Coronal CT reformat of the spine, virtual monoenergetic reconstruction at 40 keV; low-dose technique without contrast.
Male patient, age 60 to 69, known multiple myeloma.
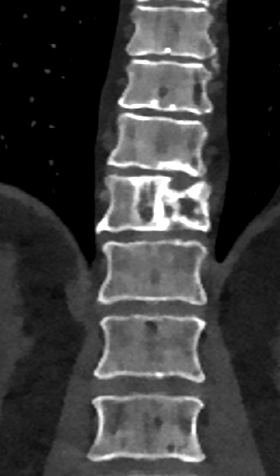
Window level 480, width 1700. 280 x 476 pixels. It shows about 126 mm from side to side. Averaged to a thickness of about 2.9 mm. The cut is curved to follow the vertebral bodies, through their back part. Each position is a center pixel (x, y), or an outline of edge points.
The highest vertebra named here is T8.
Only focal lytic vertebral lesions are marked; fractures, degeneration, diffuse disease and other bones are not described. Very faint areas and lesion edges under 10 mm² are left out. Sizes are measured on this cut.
Vertebrae in view: T8 to L2.
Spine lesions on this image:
Lytic lesion, 9 x 4 mm, at center (198, 93). 10 x 7 mm lytic lesion, seen as 3 separate areas, of which the first was measured, center (187, 208), center (146, 214) and center (147, 191). Lytic lesion, 7 x 4 mm, at center (150, 327).
In all, three lytic lesions on this image.